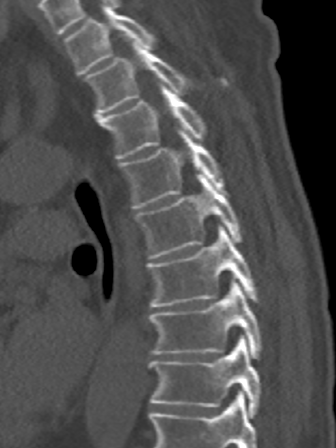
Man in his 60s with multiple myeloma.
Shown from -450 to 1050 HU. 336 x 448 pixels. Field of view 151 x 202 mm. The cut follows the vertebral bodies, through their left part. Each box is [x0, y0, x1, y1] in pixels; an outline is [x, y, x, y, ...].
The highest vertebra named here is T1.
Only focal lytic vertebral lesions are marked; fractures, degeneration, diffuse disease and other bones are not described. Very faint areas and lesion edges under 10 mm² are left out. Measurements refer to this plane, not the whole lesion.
Sagittal CT reformat of the spine, conventional image; low-dose, no contrast.
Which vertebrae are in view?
The image shows T1 to T10.
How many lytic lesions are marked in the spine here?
Two focal osteolytic lesions.
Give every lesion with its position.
Focal osteolytic lesion, partly visible, at [47, 0, 59, 11].
Focal osteolytic lesion, 4 mm, at [55, 18, 63, 25].